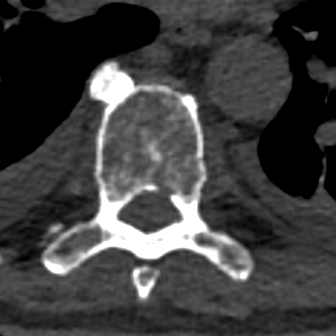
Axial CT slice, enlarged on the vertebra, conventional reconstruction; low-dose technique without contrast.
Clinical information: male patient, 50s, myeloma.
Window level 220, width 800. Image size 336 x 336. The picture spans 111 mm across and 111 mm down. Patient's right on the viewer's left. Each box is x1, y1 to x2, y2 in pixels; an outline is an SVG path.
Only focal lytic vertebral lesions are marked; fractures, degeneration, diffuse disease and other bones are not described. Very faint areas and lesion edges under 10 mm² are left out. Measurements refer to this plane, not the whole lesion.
Thoracic spine.
The slice cuts parts of T7 and T8.
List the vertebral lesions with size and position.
32 by 27 mm focal lytic lesion, outline M139 91L161 97L162 104L170 110L166 125L172 123L177 129L182 120L185 122L193 135V153L178 162L174 155L180 147L177 142L169 151L160 150V142L168 138L172 128L150 131L131 123L120 130L138 135L142 150L152 162L143 174H135L134 159L129 151H124L121 167L111 169L105 176L102 151L108 141V121Z.
9 by 5 mm focal lytic lesion, at x1=154 y1=166 x2=170 y2=191.